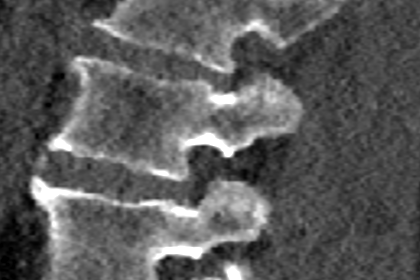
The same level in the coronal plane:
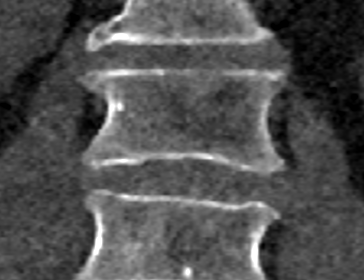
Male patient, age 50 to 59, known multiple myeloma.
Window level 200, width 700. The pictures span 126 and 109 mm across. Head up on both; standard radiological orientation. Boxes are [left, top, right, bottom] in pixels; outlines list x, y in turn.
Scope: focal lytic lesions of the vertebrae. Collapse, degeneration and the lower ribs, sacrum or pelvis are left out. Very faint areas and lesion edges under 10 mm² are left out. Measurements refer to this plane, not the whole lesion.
Sagittal and coronal CT close-ups of one vertebra, conventional image; unenhanced low-dose dual-energy scan.
Lumbar spine.
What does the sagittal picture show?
[{"label": "lytic lesion", "size": "13 mm", "location": "outline [126, 79, 132, 86, 141, 86, 155, 104, 140, 120, 135, 117, 133, 105, 125, 97, 117, 95, 117, 90]"}]
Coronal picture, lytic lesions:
[{"label": "lytic lesion", "size": "13 mm", "location": "outline [231, 81, 242, 81, 247, 88, 244, 101, 250, 106, 249, 114, 245, 114, 245, 107, 240, 100, 234, 104, 209, 102, 215, 92, 223, 89]"},
{"label": "lytic lesion", "size": "10 mm", "location": "[170, 238, 198, 262]"}]
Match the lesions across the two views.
Sagittal [117, 79, 155, 120] matches coronal [209, 81, 250, 114]; AP 12 mm, transverse 12 mm, craniocaudal 12 mm.